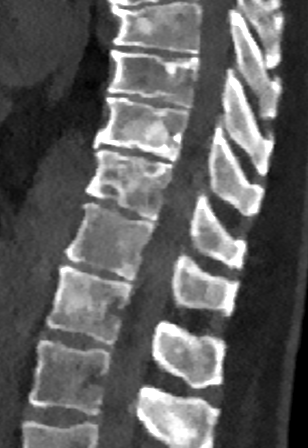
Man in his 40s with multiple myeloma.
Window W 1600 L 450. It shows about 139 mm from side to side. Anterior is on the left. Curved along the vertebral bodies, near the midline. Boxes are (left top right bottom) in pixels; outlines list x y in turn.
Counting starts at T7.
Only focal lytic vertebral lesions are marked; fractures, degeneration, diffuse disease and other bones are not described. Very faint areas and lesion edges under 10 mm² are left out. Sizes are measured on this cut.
Sagittal reconstruction of a spine CT, virtual monoenergetic reconstruction at 40 keV; unenhanced low-dose dual-energy scan.
Vertebrae in view: T7 to L3.
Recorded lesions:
8 x 4 mm focal lytic lesion, at (101 185 117 194). 7 x 4 mm focal lytic lesion, at (105 170 120 178). 10 x 7 mm focal lytic lesion, at (105 298 121 315).
In all, three focal lytic lesions on this image. The largest measures 10 x 7 mm.